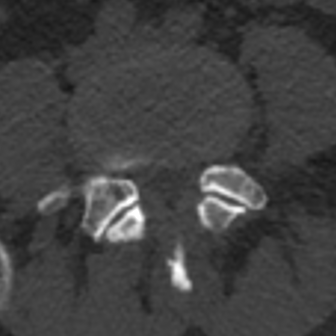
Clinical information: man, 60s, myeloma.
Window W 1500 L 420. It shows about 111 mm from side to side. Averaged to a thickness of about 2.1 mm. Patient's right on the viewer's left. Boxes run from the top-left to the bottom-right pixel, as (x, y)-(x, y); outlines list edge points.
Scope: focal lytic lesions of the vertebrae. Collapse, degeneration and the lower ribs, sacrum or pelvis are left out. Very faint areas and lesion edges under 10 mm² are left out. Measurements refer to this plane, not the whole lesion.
Axial CT slice, enlarged on the vertebra, standard (polyenergetic) image; non-contrast, dual-layer spectral CT.
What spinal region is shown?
The slice lies in the lumbar spine.
Levels in the slice: L4 and L5.
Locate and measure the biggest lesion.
No lytic lesion was outlined on this cut.